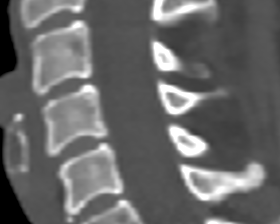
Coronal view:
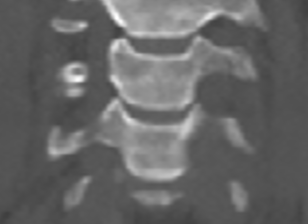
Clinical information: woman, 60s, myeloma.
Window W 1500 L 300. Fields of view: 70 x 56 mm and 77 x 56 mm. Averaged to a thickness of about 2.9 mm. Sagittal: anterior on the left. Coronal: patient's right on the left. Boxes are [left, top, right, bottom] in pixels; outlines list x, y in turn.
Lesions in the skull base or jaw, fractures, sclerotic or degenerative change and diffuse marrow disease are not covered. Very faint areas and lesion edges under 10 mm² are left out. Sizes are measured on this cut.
Sagittal and coronal CT close-ups of one vertebra, standard (polyenergetic) image; unenhanced low-dose dual-energy scan.
The pictures show the cervical spine.
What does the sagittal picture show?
No lytic lesion is recorded on this cut.
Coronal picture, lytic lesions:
No lytic lesion was outlined on this cut.